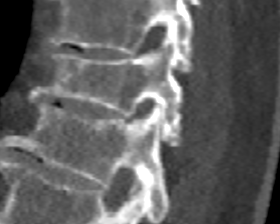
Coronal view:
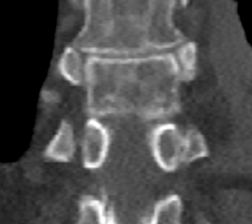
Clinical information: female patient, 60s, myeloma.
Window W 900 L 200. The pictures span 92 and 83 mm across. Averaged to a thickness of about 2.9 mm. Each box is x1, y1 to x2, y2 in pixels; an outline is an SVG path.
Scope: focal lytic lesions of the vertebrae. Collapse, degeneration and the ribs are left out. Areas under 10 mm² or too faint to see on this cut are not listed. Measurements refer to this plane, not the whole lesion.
Two enlarged CT reformats of a vertebra, sagittal then coronal, 80 keV virtual monoenergetic image; unenhanced low-dose dual-energy scan.
The pictures show the thoracic spine.
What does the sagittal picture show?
- Focal lytic lesion, 14 x 8 mm, outline M131 67H140L141 73L146 76L147 80L138 86V90L128 101V105H119L121 98L108 96V94L119 92L123 86L135 78L134 75L128 74Z.
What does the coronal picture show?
- Focal lytic lesion, partly visible, at x1=135 y1=0 x2=147 y2=13.
- Focal lytic lesion, 14 x 7 mm, at x1=151 y1=2 x2=175 y2=41.
- Focal lytic lesion, 9 x 6 mm, at x1=93 y1=80 x2=113 y2=105.
- Focal lytic lesion, 6 x 5 mm, seen as 2 separate areas, of which the first was measured, x1=135 y1=64 x2=153 y2=79 and x1=158 y1=77 x2=171 y2=90.
- Focal lytic lesion, 6 x 5 mm, at x1=160 y1=139 x2=174 y2=156.
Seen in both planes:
Sagittal x1=108 y1=67 x2=147 y2=106 matches coronal x1=93 y1=80 x2=113 y2=105; AP 13 mm, transverse 7 mm, craniocaudal 13 mm.